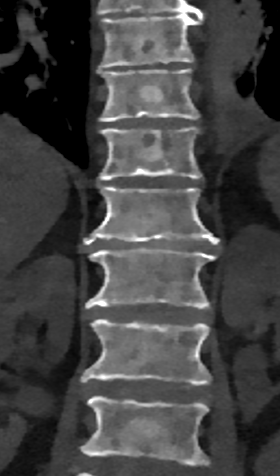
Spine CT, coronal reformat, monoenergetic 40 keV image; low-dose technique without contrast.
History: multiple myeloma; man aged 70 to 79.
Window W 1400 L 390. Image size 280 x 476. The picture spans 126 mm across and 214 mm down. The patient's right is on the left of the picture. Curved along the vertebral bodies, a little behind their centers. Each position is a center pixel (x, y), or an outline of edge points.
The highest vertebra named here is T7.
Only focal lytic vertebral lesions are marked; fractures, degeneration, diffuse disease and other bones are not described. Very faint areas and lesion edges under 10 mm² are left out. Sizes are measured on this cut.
Levels shown: T7 to L2.
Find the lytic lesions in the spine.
7 x 4 mm osteolytic lesion, at center (177, 94). Osteolytic lesion, 5 x 3 mm, at center (111, 168). 6 x 5 mm osteolytic lesion, at center (148, 140). Osteolytic lesion, 6 x 4 mm, at center (166, 143). 8 x 6 mm osteolytic lesion, at center (187, 339).
Summary: five osteolytic lesions.